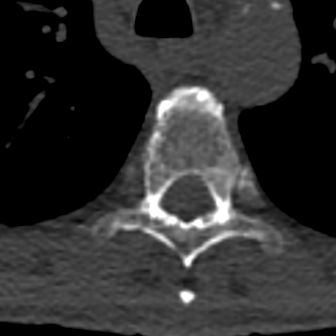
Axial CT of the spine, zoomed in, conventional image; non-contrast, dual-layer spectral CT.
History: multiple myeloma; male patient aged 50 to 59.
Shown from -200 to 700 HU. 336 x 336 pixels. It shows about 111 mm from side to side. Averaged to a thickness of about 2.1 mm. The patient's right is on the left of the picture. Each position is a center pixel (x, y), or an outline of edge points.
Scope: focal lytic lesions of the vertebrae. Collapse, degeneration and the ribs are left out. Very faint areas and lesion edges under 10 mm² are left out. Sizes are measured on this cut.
The slice lies in the thoracic spine.
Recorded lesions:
No lytic lesion is recorded on this cut.